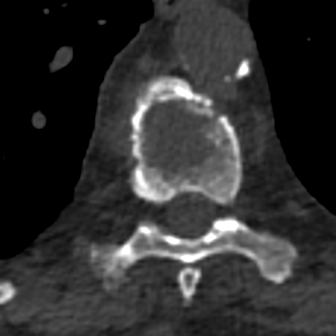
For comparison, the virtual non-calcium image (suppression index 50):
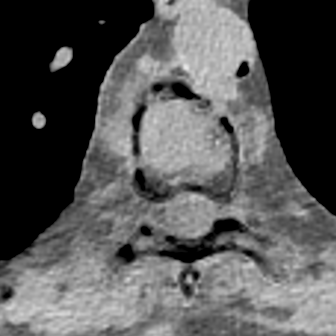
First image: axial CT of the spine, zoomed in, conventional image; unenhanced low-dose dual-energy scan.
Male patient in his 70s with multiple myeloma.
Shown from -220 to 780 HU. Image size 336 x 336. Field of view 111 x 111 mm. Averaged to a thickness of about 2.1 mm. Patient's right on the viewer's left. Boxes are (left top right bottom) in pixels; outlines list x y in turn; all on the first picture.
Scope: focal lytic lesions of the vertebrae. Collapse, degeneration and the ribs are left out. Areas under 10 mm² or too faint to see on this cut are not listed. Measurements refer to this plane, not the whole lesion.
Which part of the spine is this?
The slice lies in the thoracic spine.
Vertebra: (95 79 295 282).
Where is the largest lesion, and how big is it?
2.6 x 2.3 cm lytic lesion, outline (169 100 181 100 187 111 208 118 200 130 206 142 214 145 212 153 201 164 181 167 174 173 151 166 143 145 147 133 145 115 152 106).